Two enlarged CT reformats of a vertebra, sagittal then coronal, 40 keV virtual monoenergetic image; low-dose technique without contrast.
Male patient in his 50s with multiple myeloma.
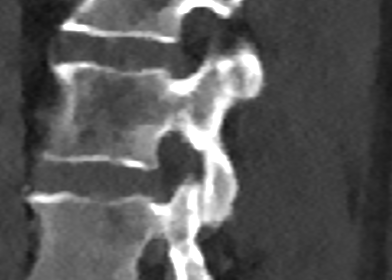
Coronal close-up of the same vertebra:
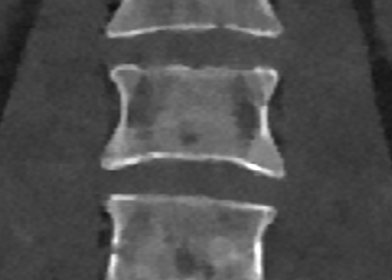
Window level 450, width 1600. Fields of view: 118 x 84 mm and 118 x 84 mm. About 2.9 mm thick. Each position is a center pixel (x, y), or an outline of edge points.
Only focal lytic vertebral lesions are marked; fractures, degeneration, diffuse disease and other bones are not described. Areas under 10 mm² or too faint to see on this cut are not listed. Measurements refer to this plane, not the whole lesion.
Lumbar spine.
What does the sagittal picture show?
[{"label": "osteolytic lesion", "size": "partly shown", "location": "center (151, 9)"},
{"label": "osteolytic lesion", "size": "25 mm", "location": "outline (100, 77) (109, 82) (124, 78) (133, 79) (134, 90) (141, 99) (141, 108) (123, 128) (114, 126) (106, 112) (101, 110) (95, 117) (95, 142) (82, 144) (80, 132) (86, 127) (87, 116) (93, 110) (90, 105) (95, 96) (93, 84)"},
{"label": "osteolytic lesion", "size": "6 mm", "location": "center (113, 216)"}]
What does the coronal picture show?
[{"label": "osteolytic lesion", "size": "16 mm", "location": "center (139, 100)"},
{"label": "osteolytic lesion", "size": "6 mm", "location": "center (189, 135)"},
{"label": "osteolytic lesion", "size": "12 mm", "location": "center (244, 119)"},
{"label": "osteolytic lesion", "size": "5 mm", "location": "center (141, 215)"},
{"label": "osteolytic lesion", "size": "partly shown", "location": "outline (184, 245) (196, 261) (203, 260) (211, 264) (214, 274) (211, 279) (205, 279) (205, 275) (200, 271) (184, 274) (177, 269) (176, 250)"}]
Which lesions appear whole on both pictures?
The lesion at center (110, 110) (sagittal) is the one at center (139, 100) (coronal): 18 mm front to back, 8 mm side to side, 20 mm tall.
The lesion at center (113, 216) (sagittal) is the one at center (141, 215) (coronal): 5 mm front to back, 5 mm side to side, 6 mm tall.